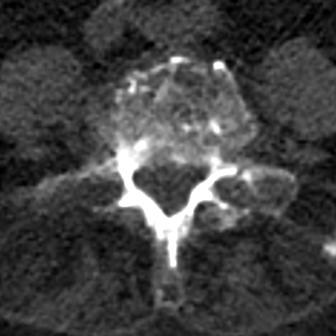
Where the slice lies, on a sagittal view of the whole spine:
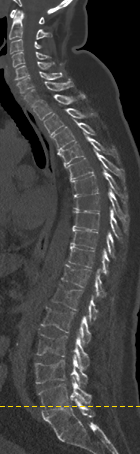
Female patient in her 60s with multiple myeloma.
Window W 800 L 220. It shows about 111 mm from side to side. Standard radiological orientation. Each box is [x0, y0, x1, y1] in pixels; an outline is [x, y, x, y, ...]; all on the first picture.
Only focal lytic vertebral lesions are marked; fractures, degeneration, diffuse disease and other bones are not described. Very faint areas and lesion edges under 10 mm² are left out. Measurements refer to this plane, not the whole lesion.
Top picture: spine CT, axial close-up, conventional image; low-dose technique without contrast.
The slice cuts parts of L4 and L5.
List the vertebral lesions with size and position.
0.6 x 0.5 cm osteolytic lesion, at [162, 284, 178, 300].
Total: one osteolytic lesion.